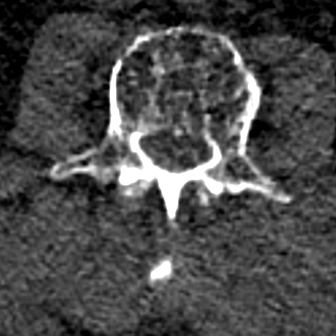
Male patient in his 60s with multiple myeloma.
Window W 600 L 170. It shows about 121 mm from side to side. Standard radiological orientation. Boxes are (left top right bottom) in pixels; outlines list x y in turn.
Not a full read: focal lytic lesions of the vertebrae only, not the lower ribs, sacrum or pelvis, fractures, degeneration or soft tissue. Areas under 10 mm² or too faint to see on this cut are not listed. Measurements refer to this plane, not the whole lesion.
Spine CT, axial close-up, conventional reconstruction; low-dose, no contrast.
The slice lies in the lumbar spine.
The slice cuts parts of L2 and L3.
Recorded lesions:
6 x 5 mm osteolytic lesion, at (102 147 115 164). 33 x 28 mm osteolytic lesion, in 3 parts (size of the first), outline (224 50 231 53 231 62 239 74 239 85 231 97 236 100 246 92 247 99 240 104 239 113 227 119 215 136 208 113 201 119 201 129 195 133 185 108 181 108 177 120 173 120 173 112 191 99 191 90 168 89 163 95 169 102 164 109 160 108 156 97 166 73 192 68 199 107 222 103 226 98 219 91 209 91 205 86 208 77 218 71 213 62), (116 47 155 118) and (173 33 204 63); about -10 HU inside.
In all, two osteolytic lesions on this image. Largest: 33 x 28 mm.